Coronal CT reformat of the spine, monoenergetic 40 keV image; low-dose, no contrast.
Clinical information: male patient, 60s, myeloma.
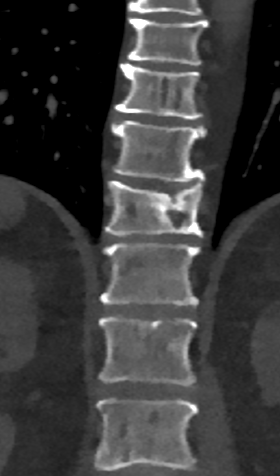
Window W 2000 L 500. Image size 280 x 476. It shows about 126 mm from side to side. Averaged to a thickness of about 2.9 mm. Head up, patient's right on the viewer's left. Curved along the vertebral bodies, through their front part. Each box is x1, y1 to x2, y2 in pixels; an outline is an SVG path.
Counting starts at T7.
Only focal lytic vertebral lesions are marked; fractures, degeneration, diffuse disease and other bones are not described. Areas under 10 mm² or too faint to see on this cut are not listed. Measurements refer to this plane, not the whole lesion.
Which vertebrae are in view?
Levels shown: T7 to L2.
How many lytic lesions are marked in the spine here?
Four focal osteolytic lesions.
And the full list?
- 12 x 3 mm focal osteolytic lesion, in 3 parts (size of the first), x1=161 y1=78 x2=167 y2=104, x1=175 y1=89 x2=180 y2=107 and x1=147 y1=92 x2=156 y2=101.
- 7 x 5 mm focal osteolytic lesion, at x1=125 y1=203 x2=135 y2=217.
- 9 x 8 mm focal osteolytic lesion, at x1=168 y1=211 x2=187 y2=227.
- 12 x 6 mm focal osteolytic lesion, at x1=119 y1=259 x2=143 y2=275.